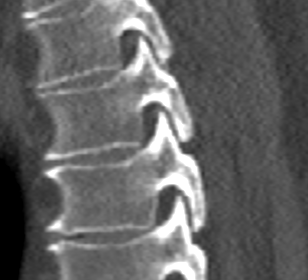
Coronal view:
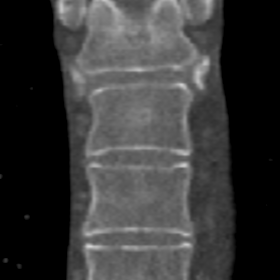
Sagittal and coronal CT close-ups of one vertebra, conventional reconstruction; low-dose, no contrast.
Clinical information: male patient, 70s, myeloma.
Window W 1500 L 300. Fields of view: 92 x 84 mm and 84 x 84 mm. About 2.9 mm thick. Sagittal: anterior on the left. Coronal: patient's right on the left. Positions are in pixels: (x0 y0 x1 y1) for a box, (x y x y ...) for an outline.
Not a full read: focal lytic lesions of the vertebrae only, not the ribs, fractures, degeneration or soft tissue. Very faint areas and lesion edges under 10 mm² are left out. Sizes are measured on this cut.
Region: thoracic spine.
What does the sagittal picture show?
No focal lytic lesion is marked on this image.
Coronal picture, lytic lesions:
No lytic lesion is recorded on this cut.